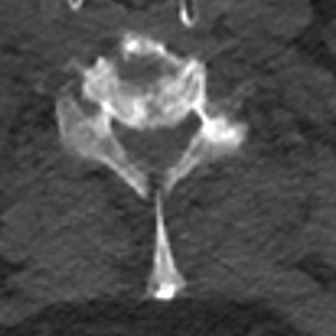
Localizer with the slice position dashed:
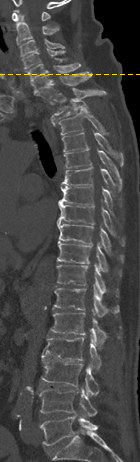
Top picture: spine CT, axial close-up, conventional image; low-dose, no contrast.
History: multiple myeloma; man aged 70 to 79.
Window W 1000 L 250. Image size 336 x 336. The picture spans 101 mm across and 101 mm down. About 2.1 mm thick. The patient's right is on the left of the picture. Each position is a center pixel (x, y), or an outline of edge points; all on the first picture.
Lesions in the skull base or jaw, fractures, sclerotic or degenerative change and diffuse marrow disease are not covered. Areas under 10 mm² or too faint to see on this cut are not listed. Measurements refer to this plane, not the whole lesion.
Levels in the slice: C5, C6 and C7.
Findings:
Lytic lesion, 13 by 7 mm, outline (141, 57) (151, 62) (158, 60) (159, 74) (136, 82) (122, 78) (118, 74) (118, 64) (121, 61).
Total: one lytic lesion.